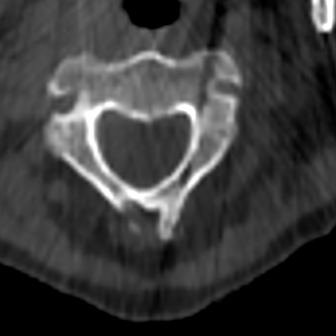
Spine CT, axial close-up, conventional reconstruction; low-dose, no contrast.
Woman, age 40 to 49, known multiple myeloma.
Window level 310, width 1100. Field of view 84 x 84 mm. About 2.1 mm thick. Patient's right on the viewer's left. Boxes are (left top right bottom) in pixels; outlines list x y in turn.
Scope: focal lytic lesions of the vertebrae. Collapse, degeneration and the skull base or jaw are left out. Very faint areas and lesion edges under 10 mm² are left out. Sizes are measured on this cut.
Level: C2.
Vertebra: (47 52 241 238).
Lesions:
Lytic lesion, 6 x 4 mm, at (145 60 161 80).
Lytic lesion, 12 x 4 mm, outline (208 55 214 59 214 71 206 81 206 99 200 104 195 98 199 92 203 58).